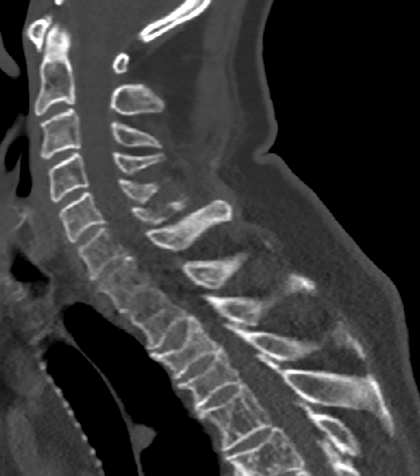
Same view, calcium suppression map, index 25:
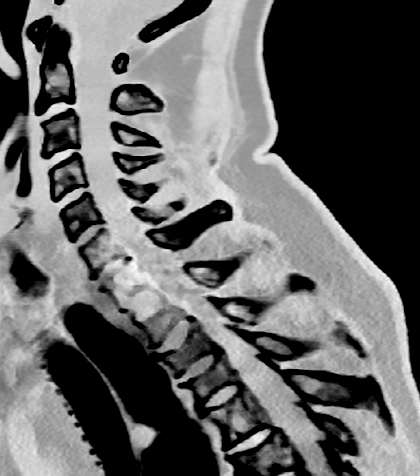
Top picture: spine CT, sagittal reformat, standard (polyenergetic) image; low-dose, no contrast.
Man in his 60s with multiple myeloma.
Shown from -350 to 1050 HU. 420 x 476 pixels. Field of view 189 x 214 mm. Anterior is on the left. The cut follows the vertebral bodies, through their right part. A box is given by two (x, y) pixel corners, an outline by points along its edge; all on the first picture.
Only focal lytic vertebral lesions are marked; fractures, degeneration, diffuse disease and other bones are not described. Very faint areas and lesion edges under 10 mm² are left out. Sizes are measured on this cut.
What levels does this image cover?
Vertebrae in view: C1 to T6.
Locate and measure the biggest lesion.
14 x 7 mm focal lytic lesion, at (233, 401)-(248, 431).
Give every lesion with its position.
- 12 x 7 mm focal lytic lesion, at (46, 66)-(66, 88).
- 10 x 4 mm focal lytic lesion, at (68, 166)-(82, 182).
- 4 x 3 mm focal lytic lesion, at (129, 277)-(138, 284).
- 9 x 5 mm focal lytic lesion, at (137, 307)-(153, 320).
- 4 x 4 mm focal lytic lesion, at (198, 386)-(206, 394).
- 14 x 7 mm focal lytic lesion, at (233, 401)-(248, 431).
- 10 x 7 mm focal lytic lesion, at (259, 447)-(273, 467).